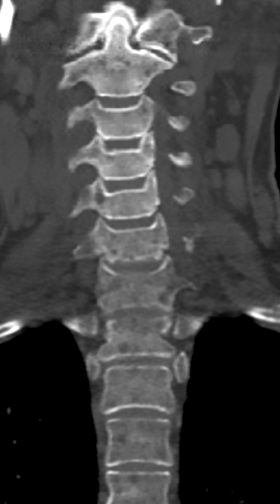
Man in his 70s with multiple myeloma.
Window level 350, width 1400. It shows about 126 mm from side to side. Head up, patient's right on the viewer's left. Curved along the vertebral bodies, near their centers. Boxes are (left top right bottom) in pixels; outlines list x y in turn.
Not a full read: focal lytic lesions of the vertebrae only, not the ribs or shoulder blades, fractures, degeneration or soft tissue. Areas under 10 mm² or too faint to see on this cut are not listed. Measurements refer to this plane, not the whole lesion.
Coronal CT reformat of the spine, standard (polyenergetic) image; low-dose technique without contrast.
Levels shown: C1 to T4.
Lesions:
- 8 x 4 mm osteolytic lesion, at (95 188 104 204).
- 10 x 5 mm osteolytic lesion, at (104 278 120 292).
- 5 x 3 mm osteolytic lesion, at (119 343 126 351).
- 4 x 3 mm osteolytic lesion, at (115 435 124 442).